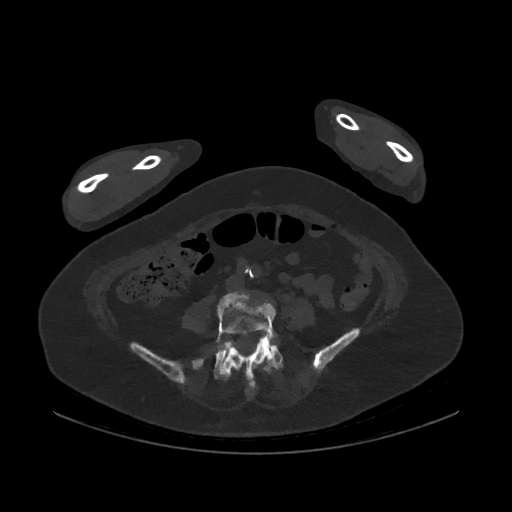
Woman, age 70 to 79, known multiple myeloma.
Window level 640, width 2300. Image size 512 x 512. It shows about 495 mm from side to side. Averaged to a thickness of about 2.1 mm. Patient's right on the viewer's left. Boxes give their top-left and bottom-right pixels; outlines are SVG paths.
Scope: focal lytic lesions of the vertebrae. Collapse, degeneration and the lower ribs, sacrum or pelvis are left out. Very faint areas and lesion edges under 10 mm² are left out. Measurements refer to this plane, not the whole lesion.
CT, axial slice, full field of view, virtual monoenergetic reconstruction at 40 keV; low-dose, no contrast.
Lumbar spine.
Levels in the slice: L4 and L5.
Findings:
[{"label": "focal osteolytic lesion", "size": "14 x 10 mm", "location": "x1=222 y1=314 x2=234 y2=327"},
{"label": "focal osteolytic lesion", "size": "11 x 6 mm", "location": "x1=240 y1=319 x2=246 y2=329"},
{"label": "focal osteolytic lesion", "size": "14 x 7 mm", "location": "x1=254 y1=314 x2=267 y2=321"}]